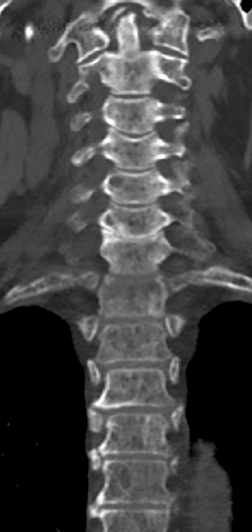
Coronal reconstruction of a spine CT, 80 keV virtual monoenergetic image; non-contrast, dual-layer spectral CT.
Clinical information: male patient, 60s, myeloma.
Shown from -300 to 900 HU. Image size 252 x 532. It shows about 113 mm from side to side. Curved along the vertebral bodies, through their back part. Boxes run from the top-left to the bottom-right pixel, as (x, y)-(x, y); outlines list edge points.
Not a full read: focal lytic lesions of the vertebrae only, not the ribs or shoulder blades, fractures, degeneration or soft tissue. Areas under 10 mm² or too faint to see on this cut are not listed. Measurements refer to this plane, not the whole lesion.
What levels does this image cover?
Levels shown: C1 to T6.
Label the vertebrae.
C1: (48, 11)-(223, 61)
C2: (68, 12)-(191, 101)
C3: (70, 96)-(186, 132)
C4: (72, 123)-(188, 168)
C5: (71, 163)-(191, 203)
C6: (67, 196)-(196, 238)
C7: (62, 225)-(214, 274)
T1: (98, 275)-(167, 316)
T2: (96, 321)-(170, 364)
T3: (94, 368)-(173, 409)
T4: (98, 414)-(170, 455)
T5: (96, 459)-(171, 504)
T6: (98, 509)-(169, 531)
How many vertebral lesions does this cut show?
Five focal lytic lesions.
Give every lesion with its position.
6 x 5 mm focal lytic lesion, at (109, 177)-(122, 187).
6 x 3 mm focal lytic lesion, at (145, 282)-(156, 289).
4 x 3 mm focal lytic lesion, at (144, 373)-(151, 381).
4 x 3 mm focal lytic lesion, at (111, 432)-(118, 440).
8 x 6 mm focal lytic lesion, at (127, 436)-(143, 449).